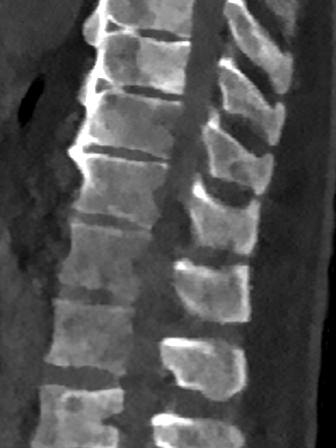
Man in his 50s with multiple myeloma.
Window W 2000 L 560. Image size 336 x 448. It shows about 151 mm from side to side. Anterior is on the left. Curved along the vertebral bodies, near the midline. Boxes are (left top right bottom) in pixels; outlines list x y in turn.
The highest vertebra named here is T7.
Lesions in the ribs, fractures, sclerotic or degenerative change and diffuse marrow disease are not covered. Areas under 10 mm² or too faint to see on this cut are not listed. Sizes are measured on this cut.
Sagittal reconstruction of a spine CT, 40 keV virtual monoenergetic image; non-contrast, dual-layer spectral CT.
The image shows T7 to L2.
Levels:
T7: (265 0 296 23); T8: (97 0 292 92); T9: (78 12 283 144); T10: (72 88 272 194); T11: (69 150 259 254); T12: (60 223 250 322); L1: (47 301 246 399); L2: (30 386 242 447)
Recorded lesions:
| Label | Size on this cut | Position |
|---|---|---|
| lytic lesion | 12 mm | (119 42 139 63) |
| lytic lesion | 6 mm | (100 276 109 287) |
| lytic lesion | 7 mm | (63 318 73 332) |
| lytic lesion | 8 mm | (65 395 81 411) |